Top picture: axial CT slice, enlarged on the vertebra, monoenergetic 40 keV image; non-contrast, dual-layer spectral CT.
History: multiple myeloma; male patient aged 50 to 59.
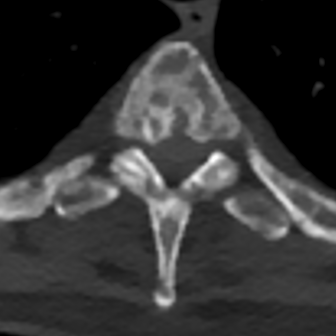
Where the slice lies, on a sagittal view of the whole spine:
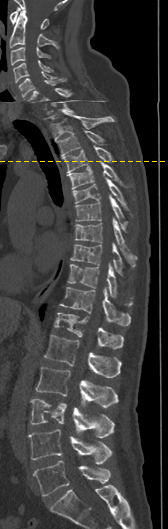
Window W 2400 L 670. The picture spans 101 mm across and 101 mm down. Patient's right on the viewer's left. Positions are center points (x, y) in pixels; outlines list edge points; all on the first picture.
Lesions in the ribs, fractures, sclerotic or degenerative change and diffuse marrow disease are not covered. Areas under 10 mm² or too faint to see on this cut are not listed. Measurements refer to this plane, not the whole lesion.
Levels in the slice: T4 and T5.
Findings:
Focal lytic lesion, 0.6 x 0.4 cm, at center (159, 99). 1.8 x 0.7 cm focal lytic lesion, seen as 2 separate areas, of which the first was measured, outline (197, 71) (203, 75) (207, 91) (217, 103) (208, 120) (208, 129) (202, 128) (205, 106) (198, 89) (189, 85) and center (171, 61). Focal lytic lesion, 1.0 x 0.4 cm, at center (179, 123).
In all, three focal lytic lesions on this image. The largest measures 1.8 x 0.7 cm.